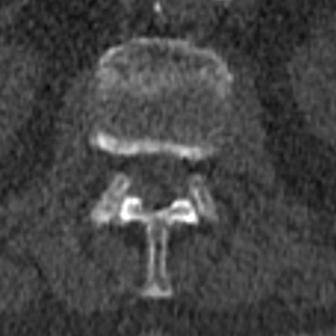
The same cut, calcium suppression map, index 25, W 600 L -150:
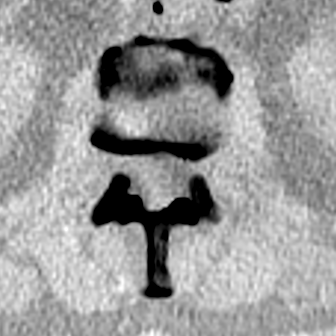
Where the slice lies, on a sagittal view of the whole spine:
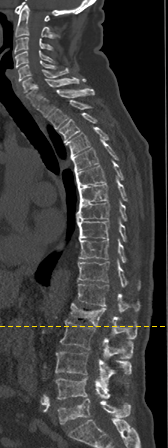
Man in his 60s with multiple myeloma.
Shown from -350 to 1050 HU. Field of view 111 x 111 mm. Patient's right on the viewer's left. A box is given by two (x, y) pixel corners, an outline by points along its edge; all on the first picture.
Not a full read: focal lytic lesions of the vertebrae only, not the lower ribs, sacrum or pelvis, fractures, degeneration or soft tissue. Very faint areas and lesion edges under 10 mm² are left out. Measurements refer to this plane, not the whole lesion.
First image: spine CT, axial close-up, conventional image; non-contrast, dual-layer spectral CT.
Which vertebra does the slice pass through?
Levels in the slice: L1 and L2.
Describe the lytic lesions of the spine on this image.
No lytic lesion is recorded on this cut.